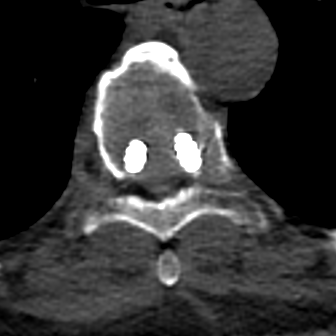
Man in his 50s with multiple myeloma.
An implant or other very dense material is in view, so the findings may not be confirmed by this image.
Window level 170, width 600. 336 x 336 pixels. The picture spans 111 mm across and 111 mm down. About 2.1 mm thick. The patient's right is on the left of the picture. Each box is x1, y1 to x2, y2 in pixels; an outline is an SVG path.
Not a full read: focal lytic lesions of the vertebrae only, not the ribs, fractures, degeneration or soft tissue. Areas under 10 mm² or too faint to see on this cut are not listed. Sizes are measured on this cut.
Axial CT of the spine, zoomed in, standard (polyenergetic) image; non-contrast, dual-layer spectral CT.
Thoracic spine.
The slice cuts parts of T5 and T6.
Vertebra: x1=84 y1=43 x2=265 y2=237.
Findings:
No focal lytic lesion is marked on this image.